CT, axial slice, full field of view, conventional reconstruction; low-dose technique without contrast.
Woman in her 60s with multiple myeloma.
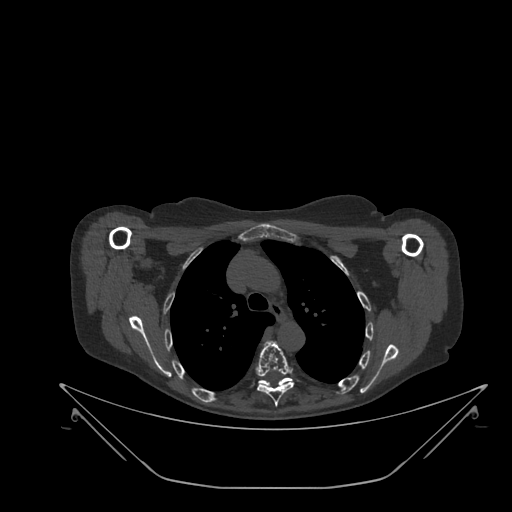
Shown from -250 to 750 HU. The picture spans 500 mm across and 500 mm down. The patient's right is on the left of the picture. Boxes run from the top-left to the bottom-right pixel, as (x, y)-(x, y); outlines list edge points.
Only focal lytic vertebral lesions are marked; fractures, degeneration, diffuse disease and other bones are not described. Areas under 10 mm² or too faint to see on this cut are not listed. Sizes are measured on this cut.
Thoracic spine.
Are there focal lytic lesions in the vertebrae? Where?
24 x 19 mm focal osteolytic lesion, in 2 parts (size of the first), (261, 348)-(283, 368) and (262, 368)-(266, 371); about 0 HU inside.
Total: one focal osteolytic lesion.